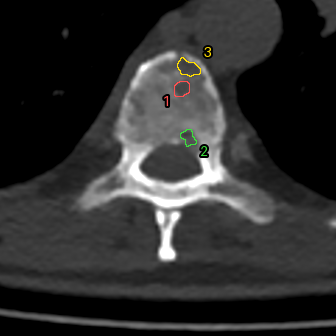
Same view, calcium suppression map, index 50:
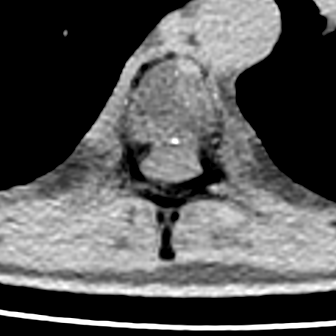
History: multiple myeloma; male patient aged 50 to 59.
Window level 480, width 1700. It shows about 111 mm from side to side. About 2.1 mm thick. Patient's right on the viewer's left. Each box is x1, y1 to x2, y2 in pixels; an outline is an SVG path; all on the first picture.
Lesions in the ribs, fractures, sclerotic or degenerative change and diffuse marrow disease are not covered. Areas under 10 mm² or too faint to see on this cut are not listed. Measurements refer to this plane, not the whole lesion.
First image: transverse CT image centered on the spine, 40 keV virtual monoenergetic image; unenhanced low-dose dual-energy scan.
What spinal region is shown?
Region: thoracic spine.
The vertebra's cross-section is at x1=77 y1=52 x2=272 y2=221.
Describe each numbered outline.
1. Lytic lesion, 6 mm, at x1=175 y1=82 x2=188 y2=95.
2. Lytic lesion, 6 mm, at x1=181 y1=130 x2=195 y2=145.
3. Lytic lesion, 8 mm, at x1=178 y1=58 x2=199 y2=75.